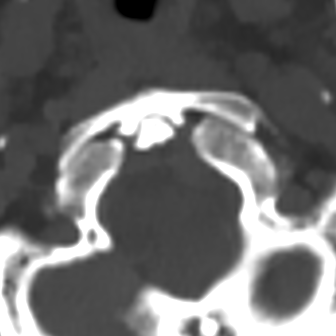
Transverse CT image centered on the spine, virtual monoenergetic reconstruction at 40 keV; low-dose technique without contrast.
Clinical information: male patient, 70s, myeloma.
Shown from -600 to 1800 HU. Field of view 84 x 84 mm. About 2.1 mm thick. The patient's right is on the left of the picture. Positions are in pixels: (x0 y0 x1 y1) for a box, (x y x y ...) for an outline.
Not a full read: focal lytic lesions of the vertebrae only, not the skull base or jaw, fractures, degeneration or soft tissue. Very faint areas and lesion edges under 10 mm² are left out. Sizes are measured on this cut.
The slice cuts parts of C1 and C2.
C1 lies at (60 88 262 164).
Spine lesions on this image:
No lytic lesion is recorded on this cut.